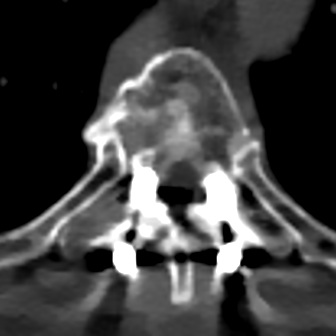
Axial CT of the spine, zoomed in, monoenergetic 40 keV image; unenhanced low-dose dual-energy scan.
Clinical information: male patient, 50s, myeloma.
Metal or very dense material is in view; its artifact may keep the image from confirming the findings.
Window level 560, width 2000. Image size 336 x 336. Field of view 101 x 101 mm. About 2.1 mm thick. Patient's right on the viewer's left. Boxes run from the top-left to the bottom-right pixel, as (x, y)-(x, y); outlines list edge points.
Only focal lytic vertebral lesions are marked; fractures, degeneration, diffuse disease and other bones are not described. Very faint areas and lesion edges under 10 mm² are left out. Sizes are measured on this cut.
The slice lies in the thoracic spine.
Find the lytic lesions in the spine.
- Focal lytic lesion, 9 x 6 mm, at (152, 65)-(180, 87).